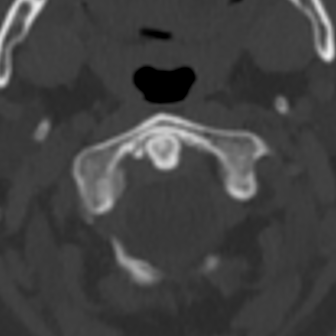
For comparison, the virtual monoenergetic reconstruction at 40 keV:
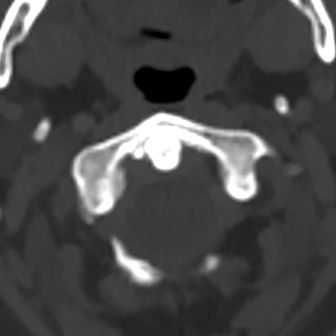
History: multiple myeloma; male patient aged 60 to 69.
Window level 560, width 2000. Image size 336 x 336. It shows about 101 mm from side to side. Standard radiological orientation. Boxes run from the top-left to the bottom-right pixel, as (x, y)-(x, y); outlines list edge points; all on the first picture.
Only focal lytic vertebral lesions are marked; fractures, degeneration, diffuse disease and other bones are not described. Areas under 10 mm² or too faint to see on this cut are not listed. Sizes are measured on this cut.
Top picture: spine CT, axial close-up, monoenergetic 80 keV image; non-contrast, dual-layer spectral CT.
Levels in the slice: C1 and C2.
The vertebra's cross-section is at (72, 113)-(296, 217).
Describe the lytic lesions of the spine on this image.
No lytic lesion is recorded on this cut.